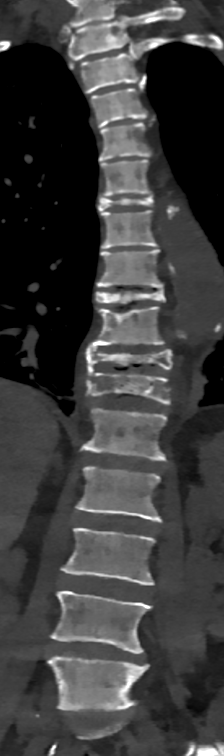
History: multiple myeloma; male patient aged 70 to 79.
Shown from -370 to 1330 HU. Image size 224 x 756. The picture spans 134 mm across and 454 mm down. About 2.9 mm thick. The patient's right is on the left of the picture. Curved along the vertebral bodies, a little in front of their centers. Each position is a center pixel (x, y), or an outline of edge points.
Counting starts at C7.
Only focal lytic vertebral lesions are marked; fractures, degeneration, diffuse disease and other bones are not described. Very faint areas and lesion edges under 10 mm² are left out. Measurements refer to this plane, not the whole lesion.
Coronal reconstruction of a spine CT, monoenergetic 40 keV image; low-dose technique without contrast.
The image shows C7 to L5.
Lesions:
6 by 5 mm focal lytic lesion, at center (115, 30). 11 by 8 mm focal lytic lesion, at center (135, 135). 7 by 4 mm focal lytic lesion, at center (114, 177). 6 by 3 mm focal lytic lesion, at center (113, 323). 7 by 3 mm focal lytic lesion, at center (162, 361). 11 by 8 mm focal lytic lesion, at center (156, 388). Focal lytic lesion, 7 by 6 mm, at center (120, 431). Focal lytic lesion, 8 by 5 mm, in 2 parts (size of the first), center (151, 436) and center (136, 432). 15 by 10 mm focal lytic lesion, at center (77, 614).
Summary: nine focal lytic lesions. The largest measures 15 by 10 mm.